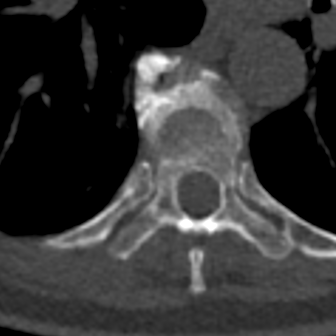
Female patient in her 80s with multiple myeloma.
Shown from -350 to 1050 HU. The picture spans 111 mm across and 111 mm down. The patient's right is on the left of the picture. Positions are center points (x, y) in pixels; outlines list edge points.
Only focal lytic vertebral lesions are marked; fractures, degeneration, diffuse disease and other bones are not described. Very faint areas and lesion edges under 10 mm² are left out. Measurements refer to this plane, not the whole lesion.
Spine CT, axial close-up, conventional image; unenhanced low-dose dual-energy scan.
The slice lies in the thoracic spine.
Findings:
No lytic lesion was outlined on this cut.